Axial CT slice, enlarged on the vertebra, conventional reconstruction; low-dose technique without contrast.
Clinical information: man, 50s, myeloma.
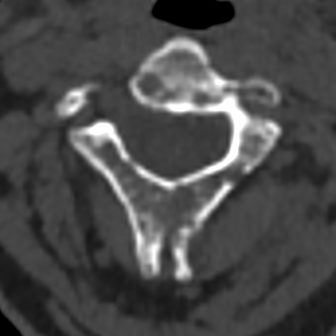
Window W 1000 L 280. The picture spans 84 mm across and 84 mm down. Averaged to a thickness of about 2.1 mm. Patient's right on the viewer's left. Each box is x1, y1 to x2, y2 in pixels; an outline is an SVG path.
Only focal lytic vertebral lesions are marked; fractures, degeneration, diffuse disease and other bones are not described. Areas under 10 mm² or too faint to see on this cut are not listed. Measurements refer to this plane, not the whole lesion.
This is C2.
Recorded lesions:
Focal osteolytic lesion, 0.5 x 0.4 cm, at x1=141 y1=76 x2=159 y2=95. Focal osteolytic lesion, 1.0 x 0.5 cm, outline M184 195L190 199V207L169 230L160 216L173 198Z.
In all, two focal osteolytic lesions on this image. Largest: 1.0 x 0.5 cm.